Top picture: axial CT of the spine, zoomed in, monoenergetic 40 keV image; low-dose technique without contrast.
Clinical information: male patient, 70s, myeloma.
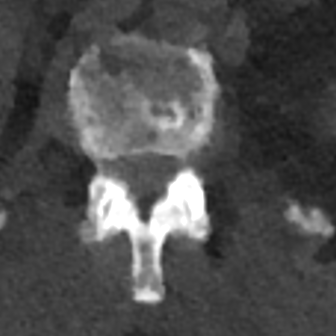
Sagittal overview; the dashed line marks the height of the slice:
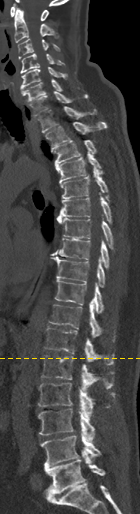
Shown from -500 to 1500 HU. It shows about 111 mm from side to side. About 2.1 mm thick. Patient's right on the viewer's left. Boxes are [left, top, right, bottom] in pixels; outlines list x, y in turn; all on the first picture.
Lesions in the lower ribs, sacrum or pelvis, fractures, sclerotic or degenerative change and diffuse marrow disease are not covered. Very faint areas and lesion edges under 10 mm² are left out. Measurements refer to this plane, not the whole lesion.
The slice cuts parts of T12 and L1.
The vertebra's cross-section is at [70, 34, 217, 243].
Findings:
11 x 7 mm focal osteolytic lesion, at [100, 49, 131, 74]. 5 x 3 mm focal osteolytic lesion, at [174, 60, 188, 70].
Summary: two focal osteolytic lesions. The largest measures 11 x 7 mm.